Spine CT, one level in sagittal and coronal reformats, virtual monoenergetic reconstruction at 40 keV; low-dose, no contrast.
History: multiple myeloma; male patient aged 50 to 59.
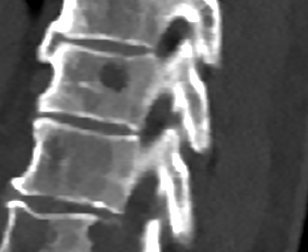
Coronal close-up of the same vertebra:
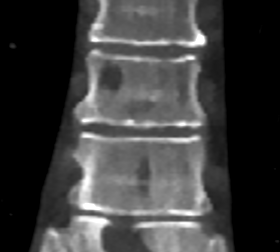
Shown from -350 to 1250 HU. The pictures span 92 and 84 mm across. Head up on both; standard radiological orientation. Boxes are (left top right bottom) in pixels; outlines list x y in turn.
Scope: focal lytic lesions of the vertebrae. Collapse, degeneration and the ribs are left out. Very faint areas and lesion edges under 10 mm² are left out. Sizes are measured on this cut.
Region: thoracic spine.
Centered on T9. Neighbors in view: T8, T10 and T11.
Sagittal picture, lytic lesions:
[{"label": "focal osteolytic lesion", "size": "10 mm", "location": "(100 61 126 92)"},
{"label": "focal osteolytic lesion", "size": "10 mm", "location": "(48 138 65 172)"},
{"label": "focal osteolytic lesion", "size": "partly visible", "location": "(12 212 56 251)"}]
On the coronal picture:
[{"label": "focal osteolytic lesion", "size": "partly visible", "location": "(174 0 188 13)"},
{"label": "focal osteolytic lesion", "size": "9 mm", "location": "(99 60 121 89)"},
{"label": "focal osteolytic lesion", "size": "7 mm", "location": "(137 158 151 179)"}]
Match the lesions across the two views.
Sagittal (100 61 126 92) matches coronal (99 60 121 89); AP 8 mm, transverse 7 mm, craniocaudal 9 mm.